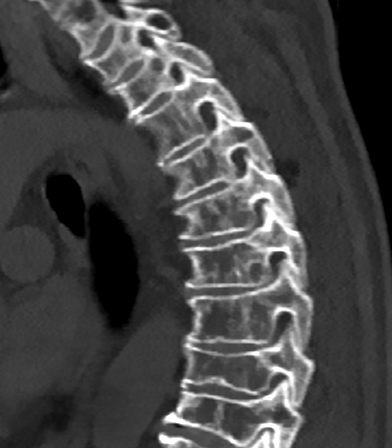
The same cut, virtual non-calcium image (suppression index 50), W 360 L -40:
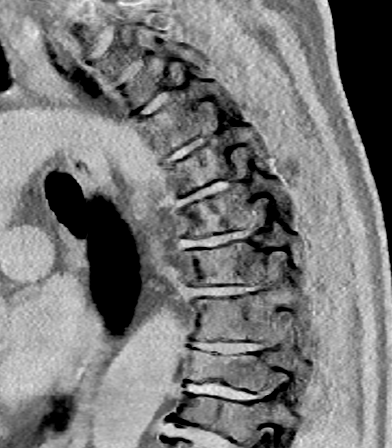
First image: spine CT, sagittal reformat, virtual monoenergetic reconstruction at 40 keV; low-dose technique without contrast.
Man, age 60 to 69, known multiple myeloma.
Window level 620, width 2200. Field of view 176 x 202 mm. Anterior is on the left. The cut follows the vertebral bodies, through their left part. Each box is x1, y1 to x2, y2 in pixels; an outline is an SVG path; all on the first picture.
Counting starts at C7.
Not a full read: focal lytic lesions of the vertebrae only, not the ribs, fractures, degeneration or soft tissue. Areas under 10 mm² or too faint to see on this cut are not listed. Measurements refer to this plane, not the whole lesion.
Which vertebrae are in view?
The image shows C7 to T11.
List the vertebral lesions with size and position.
- Lytic lesion, partly visible, at x1=74 y1=0 x2=93 y2=21.
- Lytic lesion, 1.2 x 0.7 cm, at x1=98 y1=53 x2=123 y2=73.
- Lytic lesion, 0.9 x 0.5 cm, at x1=150 y1=15 x2=168 y2=28.
- Lytic lesion, 1.1 x 0.7 cm, seen as 2 separate areas, of which the first was measured, x1=131 y1=80 x2=147 y2=104 and x1=152 y1=57 x2=162 y2=70.
- Lytic lesion, 1.6 x 0.7 cm, outline M162 115L169 116L175 123L178 133L182 135L179 145H172L170 143V128L161 121Z.
- Lytic lesion, 1.8 x 1.2 cm, outline M204 148L210 149L215 158L223 160L216 163L217 168L214 175L198 185L191 175L192 166L190 161L192 160L199 170L202 171L207 165Z.
- Lytic lesion, 1.3 x 0.7 cm, seen as 2 separate areas, of which the first was measured, x1=200 y1=206 x2=219 y2=230 and x1=214 y1=200 x2=225 y2=214.
- Lytic lesion, 0.7 x 0.6 cm, at x1=233 y1=214 x2=247 y2=226.
- Lytic lesion, 2.6 x 1.6 cm, seen as 2 separate areas, of which the first was measured, outline M236 244H246L255 249L258 253L248 251L246 253L233 254V264L230 266L229 273L223 277V282L218 281L220 265L217 262H213L212 270L205 273V266L202 262L200 252L231 250Z and x1=250 y1=264 x2=262 y2=280.
- Lytic lesion, 2.3 x 1.6 cm, seen as 2 separate areas, of which the first was measured, x1=200 y1=302 x2=240 y2=338 and x1=250 y1=302 x2=269 y2=329.
- Lytic lesion, 3.4 x 1.4 cm, outline M196 353L206 354L214 359L218 358L224 365L238 358L245 360L252 357L256 361L257 371L266 370L264 383L257 388H250L248 386V372L244 368L240 374L234 375L232 381L216 374L201 375L194 369L196 364L194 355Z.
- Lytic lesion, 1.8 x 1.5 cm, seen as 2 separate areas, of which the first was measured, x1=220 y1=404 x2=259 y2=438 and x1=183 y1=398 x2=217 y2=422.
- Lytic lesion, 0.7 x 0.4 cm, at x1=274 y1=410 x2=288 y2=420.